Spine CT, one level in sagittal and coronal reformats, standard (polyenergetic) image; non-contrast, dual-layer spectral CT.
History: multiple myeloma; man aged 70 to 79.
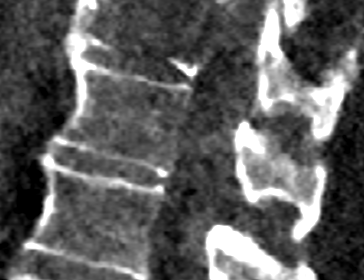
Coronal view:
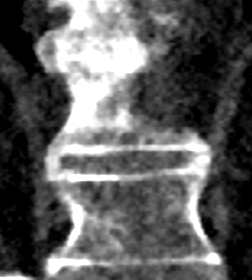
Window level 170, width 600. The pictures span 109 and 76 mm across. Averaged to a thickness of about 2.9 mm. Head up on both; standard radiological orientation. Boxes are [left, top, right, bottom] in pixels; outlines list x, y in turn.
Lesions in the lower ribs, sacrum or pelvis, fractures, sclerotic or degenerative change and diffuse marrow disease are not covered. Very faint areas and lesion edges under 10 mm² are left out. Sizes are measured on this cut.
The pictures show the thoracic and lumbar spine.
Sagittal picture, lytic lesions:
Partly visible focal osteolytic lesion, outline [112, 0, 213, 0, 202, 7, 208, 14, 209, 24, 202, 53, 187, 62, 180, 56, 161, 56, 150, 50, 154, 47, 154, 34, 137, 29]. Focal osteolytic lesion, 1.2 x 0.9 cm, at [113, 123, 149, 156].
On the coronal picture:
Focal osteolytic lesion, 0.5 x 0.3 cm, at [121, 135, 136, 144].